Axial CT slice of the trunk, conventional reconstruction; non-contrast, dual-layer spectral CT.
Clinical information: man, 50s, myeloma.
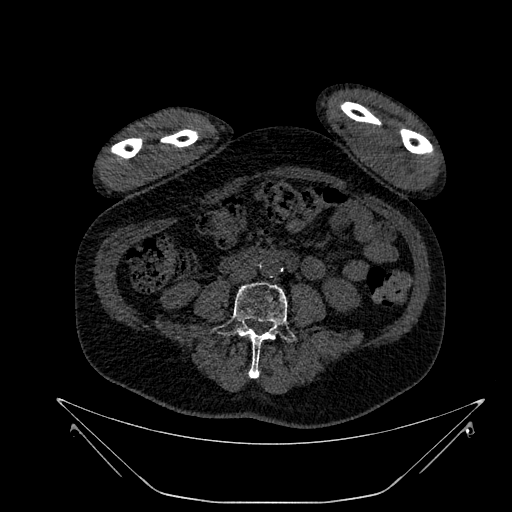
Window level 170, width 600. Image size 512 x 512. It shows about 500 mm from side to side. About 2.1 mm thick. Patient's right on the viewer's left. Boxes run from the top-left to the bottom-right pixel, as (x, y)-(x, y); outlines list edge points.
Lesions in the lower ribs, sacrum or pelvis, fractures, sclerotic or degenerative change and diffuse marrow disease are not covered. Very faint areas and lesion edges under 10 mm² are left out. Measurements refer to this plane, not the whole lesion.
The slice lies in the lumbar spine.
The slice passes through L4.
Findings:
Lytic lesion, 25 mm, seen as 3 separate areas, of which the first was measured, (263, 285)-(279, 305), (279, 308)-(283, 313) and (273, 314)-(278, 316).